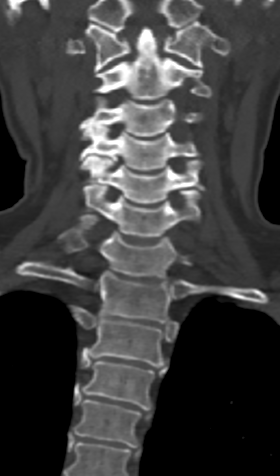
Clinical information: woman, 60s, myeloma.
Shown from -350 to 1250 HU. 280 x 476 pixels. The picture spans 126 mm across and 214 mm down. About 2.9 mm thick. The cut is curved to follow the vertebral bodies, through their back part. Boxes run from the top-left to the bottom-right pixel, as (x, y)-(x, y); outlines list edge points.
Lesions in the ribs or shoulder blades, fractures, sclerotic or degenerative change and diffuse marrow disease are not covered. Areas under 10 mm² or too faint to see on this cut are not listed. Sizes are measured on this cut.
Coronal CT reformat of the spine, standard (polyenergetic) image; low-dose technique without contrast.
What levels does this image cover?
The image shows C1 to T5.
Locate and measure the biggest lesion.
No lytic lesion is recorded on this cut.